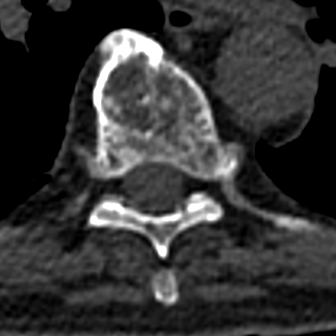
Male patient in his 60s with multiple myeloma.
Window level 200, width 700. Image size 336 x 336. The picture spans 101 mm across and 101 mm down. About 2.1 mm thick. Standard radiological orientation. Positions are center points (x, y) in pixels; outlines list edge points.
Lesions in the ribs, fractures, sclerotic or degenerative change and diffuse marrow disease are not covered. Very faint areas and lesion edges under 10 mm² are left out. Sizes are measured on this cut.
Transverse CT image centered on the spine, conventional reconstruction; low-dose technique without contrast.
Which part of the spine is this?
Region: thoracic spine.
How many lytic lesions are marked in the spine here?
One focal osteolytic lesion.
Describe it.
- 22 x 14 mm focal osteolytic lesion, in 4 parts (size of the first), outline (137, 55) (141, 55) (145, 60) (145, 77) (139, 81) (136, 88) (142, 94) (139, 105) (144, 107) (151, 117) (150, 128) (137, 128) (131, 122) (114, 118) (108, 111) (117, 113) (120, 109) (111, 96) (104, 95) (104, 88) (111, 74) (119, 66) (127, 65), outline (160, 71) (167, 71) (190, 88) (197, 108) (193, 118) (185, 114) (177, 90) (174, 89) (165, 96) (156, 92) (156, 75), outline (169, 107) (177, 108) (173, 140) (159, 130) (159, 118) (163, 110) and center (208, 153).